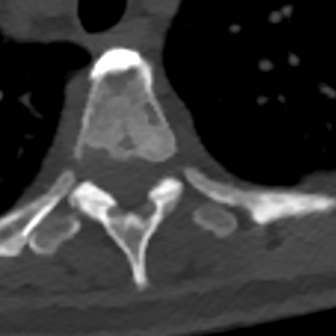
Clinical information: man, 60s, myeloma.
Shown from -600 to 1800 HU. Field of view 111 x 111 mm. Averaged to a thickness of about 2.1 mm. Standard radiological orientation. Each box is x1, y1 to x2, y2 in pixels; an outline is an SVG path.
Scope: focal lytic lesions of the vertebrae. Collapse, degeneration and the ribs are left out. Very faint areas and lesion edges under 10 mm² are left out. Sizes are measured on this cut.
Transverse CT image centered on the spine, virtual monoenergetic reconstruction at 40 keV; low-dose technique without contrast.
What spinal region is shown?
Region: thoracic spine.
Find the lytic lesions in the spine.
Focal lytic lesion, 11 mm, at x1=83 y1=144 x2=111 y2=164.
Focal lytic lesion, 11 mm, outline M129 70L135 71V77L121 88L120 95H113L112 88L105 81L106 77L119 76Z.
Focal lytic lesion, 5 mm, at x1=119 y1=135 x2=134 y2=149.
Focal lytic lesion, 8 mm, at x1=143 y1=103 x2=158 y2=124.